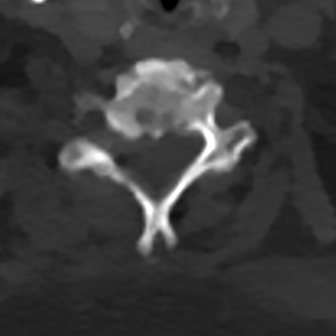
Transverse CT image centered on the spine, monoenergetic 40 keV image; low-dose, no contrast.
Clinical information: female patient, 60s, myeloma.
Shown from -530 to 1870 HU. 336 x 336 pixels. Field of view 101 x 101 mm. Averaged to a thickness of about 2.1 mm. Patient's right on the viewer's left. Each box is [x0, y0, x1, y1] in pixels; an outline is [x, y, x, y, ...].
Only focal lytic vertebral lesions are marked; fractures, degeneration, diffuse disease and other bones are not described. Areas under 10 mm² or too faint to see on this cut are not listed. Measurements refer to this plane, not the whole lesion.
Cervical spine.
The vertebra's cross-section is at [74, 75, 255, 253].
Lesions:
- 6 x 4 mm lytic lesion, in 2 parts (size of the first), [136, 110, 155, 122] and [162, 112, 171, 124].